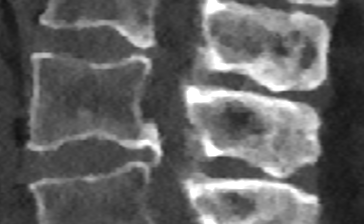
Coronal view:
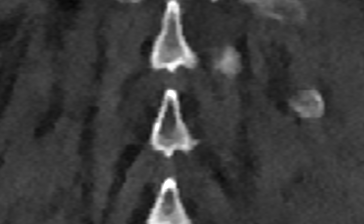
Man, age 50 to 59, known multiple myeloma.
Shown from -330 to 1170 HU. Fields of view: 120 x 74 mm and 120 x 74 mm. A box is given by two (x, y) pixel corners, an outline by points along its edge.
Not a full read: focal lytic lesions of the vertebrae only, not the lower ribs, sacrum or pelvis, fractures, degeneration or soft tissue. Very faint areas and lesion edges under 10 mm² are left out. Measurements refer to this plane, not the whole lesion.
Two enlarged CT reformats of a vertebra, sagittal then coronal, virtual monoenergetic reconstruction at 40 keV; non-contrast, dual-layer spectral CT.
The pictures show the lumbar spine.
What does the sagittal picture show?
| Label | Size on this cut | Position |
|---|---|---|
| focal osteolytic lesion | 0.8 x 0.6 cm | outline (228, 107) (239, 114) (245, 114) (245, 124) (239, 129) (229, 127) (231, 115) (225, 113) |
| focal osteolytic lesion | 0.5 x 0.3 cm | (134, 173)-(142, 187) |
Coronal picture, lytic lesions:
| Label | Size on this cut | Position |
|---|---|---|
| focal osteolytic lesion | 0.7 x 0.4 cm | (164, 108)-(175, 129) |
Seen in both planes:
The lesion at (225, 107)-(245, 129) (sagittal) is the one at (164, 108)-(175, 129) (coronal): 7 mm front to back, 4 mm side to side, 7 mm tall.